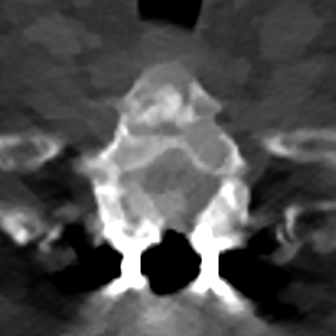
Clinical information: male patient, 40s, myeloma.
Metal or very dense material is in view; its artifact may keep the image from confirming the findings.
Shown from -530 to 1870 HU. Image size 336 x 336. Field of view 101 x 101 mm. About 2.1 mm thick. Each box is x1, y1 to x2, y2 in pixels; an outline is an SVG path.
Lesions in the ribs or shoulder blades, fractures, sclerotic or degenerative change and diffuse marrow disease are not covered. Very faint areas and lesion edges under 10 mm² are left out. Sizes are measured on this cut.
Transverse CT image centered on the spine, virtual monoenergetic reconstruction at 40 keV; non-contrast, dual-layer spectral CT.
The slice lies in the cervical and thoracic spine.
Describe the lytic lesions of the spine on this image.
No lytic lesion was outlined on this cut.